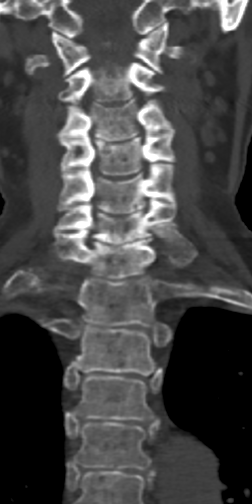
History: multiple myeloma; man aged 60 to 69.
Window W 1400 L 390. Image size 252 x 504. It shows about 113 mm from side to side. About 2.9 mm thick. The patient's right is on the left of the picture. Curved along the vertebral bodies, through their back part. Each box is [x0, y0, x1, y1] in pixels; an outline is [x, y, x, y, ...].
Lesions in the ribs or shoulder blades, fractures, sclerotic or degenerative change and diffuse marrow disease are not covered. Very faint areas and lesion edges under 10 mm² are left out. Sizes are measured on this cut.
Coronal CT reformat of the spine, standard (polyenergetic) image; unenhanced low-dose dual-energy scan.
Levels shown: C1 to T5.
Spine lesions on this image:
No lytic lesion is recorded on this cut.